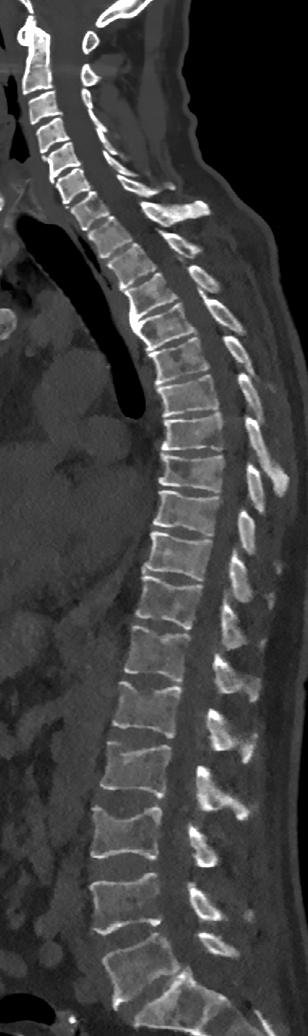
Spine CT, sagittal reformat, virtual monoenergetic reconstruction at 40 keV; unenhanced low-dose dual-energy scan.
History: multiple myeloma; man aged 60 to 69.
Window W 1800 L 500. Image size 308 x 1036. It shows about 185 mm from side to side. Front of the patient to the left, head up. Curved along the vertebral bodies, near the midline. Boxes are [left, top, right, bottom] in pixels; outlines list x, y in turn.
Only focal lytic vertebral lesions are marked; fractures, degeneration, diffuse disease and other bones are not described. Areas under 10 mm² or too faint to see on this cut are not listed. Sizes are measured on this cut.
Vertebrae in view: C1 to L5.
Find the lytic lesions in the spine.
Focal lytic lesion, 8 x 7 mm, at [87, 197, 99, 209]. 5 x 4 mm focal lytic lesion, at [138, 255, 144, 261]. Focal lytic lesion, 11 x 9 mm, at [138, 296, 154, 310]. Focal lytic lesion, 12 x 8 mm, at [141, 321, 156, 338]. 16 x 9 mm focal lytic lesion, at [164, 310, 185, 330]. Focal lytic lesion, 8 x 7 mm, at [169, 349, 180, 361]. 8 x 6 mm focal lytic lesion, at [180, 361, 190, 371]. Focal lytic lesion, 8 x 5 mm, at [201, 381, 210, 394]. Focal lytic lesion, 12 x 8 mm, at [201, 433, 221, 446]. 14 x 11 mm focal lytic lesion, at [170, 461, 190, 478]. 6 x 5 mm focal lytic lesion, at [169, 515, 177, 523]. Focal lytic lesion, 9 x 5 mm, at [176, 612, 188, 620]. 20 x 15 mm focal lytic lesion, outline [144, 816, 151, 816, 154, 822, 154, 828, 148, 832, 148, 836, 152, 840, 151, 848, 148, 849, 145, 848, 141, 843, 141, 841, 143, 841, 145, 838, 144, 834, 141, 831, 139, 831, 138, 835, 133, 836, 134, 832, 129, 829, 133, 825, 133, 822, 135, 820, 140, 820]. 25 x 20 mm focal lytic lesion, outline [144, 887, 150, 887, 155, 890, 152, 895, 149, 896, 151, 898, 156, 898, 158, 901, 161, 915, 154, 918, 146, 918, 142, 915, 138, 920, 133, 920, 130, 918, 127, 919, 125, 917, 126, 912, 130, 912, 133, 906, 140, 906, 142, 904, 143, 900, 139, 894, 140, 888]. Focal lytic lesion, 25 x 13 mm, outline [149, 943, 159, 945, 162, 952, 164, 954, 168, 954, 168, 957, 171, 961, 169, 966, 150, 964, 151, 962, 148, 959, 148, 954, 145, 951, 132, 951].
In all, 15 focal lytic lesions on this image.